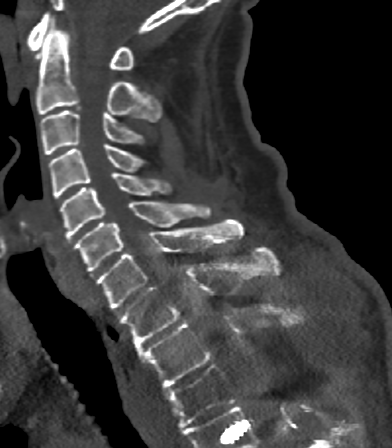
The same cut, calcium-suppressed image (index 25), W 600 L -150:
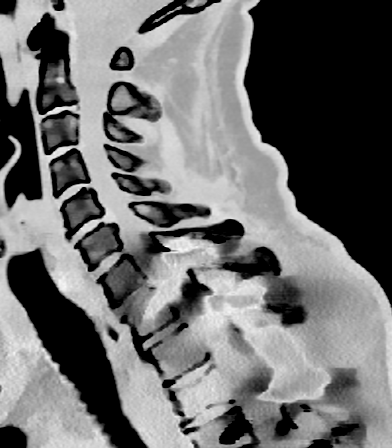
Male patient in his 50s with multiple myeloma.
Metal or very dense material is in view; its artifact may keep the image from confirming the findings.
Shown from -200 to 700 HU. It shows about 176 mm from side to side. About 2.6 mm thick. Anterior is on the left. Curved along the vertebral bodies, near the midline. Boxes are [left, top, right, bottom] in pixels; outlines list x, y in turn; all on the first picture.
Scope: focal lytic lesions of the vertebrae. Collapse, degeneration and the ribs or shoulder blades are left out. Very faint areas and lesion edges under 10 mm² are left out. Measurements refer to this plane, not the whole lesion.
First image: spine CT, sagittal reformat, conventional reconstruction; unenhanced low-dose dual-energy scan.
Levels shown: C1 to T4.
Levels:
C1: [27, 13, 132, 69]
C2: [35, 30, 161, 121]
C3: [39, 111, 142, 154]
C4: [49, 144, 144, 197]
C5: [59, 174, 169, 238]
C6: [74, 201, 209, 270]
C7: [98, 220, 242, 308]
T1: [121, 250, 275, 351]
T2: [139, 304, 303, 386]
T3: [168, 365, 236, 425]
T4: [184, 404, 339, 447]
Spine lesions on this image:
10 x 4 mm lytic lesion, at [161, 360, 173, 379].
In all, one lytic lesion on this image.